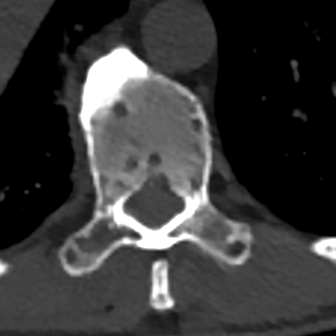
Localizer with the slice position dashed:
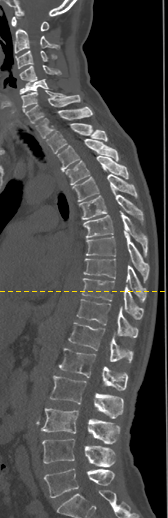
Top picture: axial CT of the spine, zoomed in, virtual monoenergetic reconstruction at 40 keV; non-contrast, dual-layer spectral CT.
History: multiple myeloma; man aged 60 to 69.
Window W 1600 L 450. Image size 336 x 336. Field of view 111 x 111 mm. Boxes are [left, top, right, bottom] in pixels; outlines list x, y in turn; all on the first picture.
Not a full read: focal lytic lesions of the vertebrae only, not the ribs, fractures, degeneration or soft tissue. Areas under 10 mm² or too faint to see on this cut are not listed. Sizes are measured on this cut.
Levels in the slice: T9 and T10.
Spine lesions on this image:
Focal osteolytic lesion, 4 x 3 mm, at [114, 105, 125, 115].
Focal osteolytic lesion, 5 x 4 mm, at [126, 155, 137, 169].